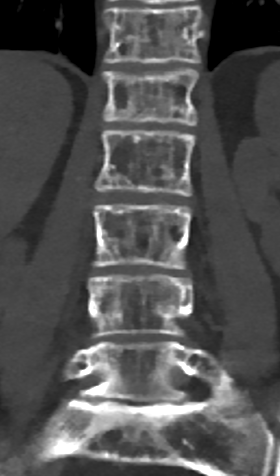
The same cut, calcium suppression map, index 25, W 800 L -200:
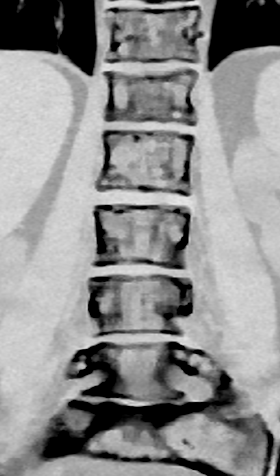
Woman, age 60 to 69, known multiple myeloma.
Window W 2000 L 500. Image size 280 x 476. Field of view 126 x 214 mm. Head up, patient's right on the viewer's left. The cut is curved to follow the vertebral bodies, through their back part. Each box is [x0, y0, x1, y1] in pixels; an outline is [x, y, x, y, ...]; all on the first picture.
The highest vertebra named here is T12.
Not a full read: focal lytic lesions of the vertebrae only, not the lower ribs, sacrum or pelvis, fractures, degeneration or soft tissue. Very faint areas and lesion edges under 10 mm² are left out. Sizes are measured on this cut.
Top picture: spine CT, coronal reformat, monoenergetic 40 keV image; low-dose, no contrast.
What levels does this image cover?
The image shows T12 to L5.
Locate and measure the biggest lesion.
29 by 21 mm focal osteolytic lesion, in 2 parts (size of the first), outline [127, 136, 133, 142, 134, 152, 139, 150, 141, 152, 143, 144, 149, 140, 156, 143, 155, 149, 147, 154, 151, 163, 146, 168, 146, 172, 149, 173, 154, 166, 159, 167, 161, 169, 159, 178, 167, 181, 163, 186, 157, 186, 152, 182, 135, 184, 125, 174, 117, 172, 116, 166, 110, 162, 110, 156, 119, 142] and outline [173, 138, 181, 141, 185, 148, 180, 177, 175, 175, 173, 166, 172, 153, 175, 149, 173, 146].
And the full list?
- 7 by 5 mm focal osteolytic lesion, at [119, 43, 131, 55].
- 13 by 6 mm focal osteolytic lesion, outline [119, 81, 123, 82, 126, 88, 126, 106, 124, 108, 117, 108, 114, 97, 114, 88].
- 11 by 7 mm focal osteolytic lesion, at [166, 82, 185, 103].
- 29 by 21 mm focal osteolytic lesion, in 2 parts (size of the first), outline [127, 136, 133, 142, 134, 152, 139, 150, 141, 152, 143, 144, 149, 140, 156, 143, 155, 149, 147, 154, 151, 163, 146, 168, 146, 172, 149, 173, 154, 166, 159, 167, 161, 169, 159, 178, 167, 181, 163, 186, 157, 186, 152, 182, 135, 184, 125, 174, 117, 172, 116, 166, 110, 162, 110, 156, 119, 142] and outline [173, 138, 181, 141, 185, 148, 180, 177, 175, 175, 173, 166, 172, 153, 175, 149, 173, 146].
- 13 by 9 mm focal osteolytic lesion, in 2 parts (size of the first), outline [107, 212, 122, 218, 115, 223, 122, 229, 124, 234, 122, 237, 113, 236, 112, 233, 104, 227, 103, 223, 106, 219] and [160, 223, 179, 241].
- 26 by 18 mm focal osteolytic lesion, in 2 parts (size of the first), outline [124, 284, 135, 284, 139, 290, 142, 297, 140, 300, 142, 305, 140, 319, 142, 321, 147, 318, 145, 306, 148, 295, 155, 294, 157, 296, 156, 301, 150, 305, 150, 311, 159, 318, 161, 322, 159, 328, 123, 328, 123, 318, 127, 307, 127, 299, 121, 296] and [101, 298, 107, 311].
- 19 by 15 mm focal osteolytic lesion, outline [125, 350, 133, 350, 137, 354, 138, 359, 145, 351, 156, 352, 155, 363, 150, 371, 144, 375, 144, 381, 130, 384, 128, 378, 121, 371, 120, 359].
- 4 by 3 mm focal osteolytic lesion, at [190, 355, 198, 363].